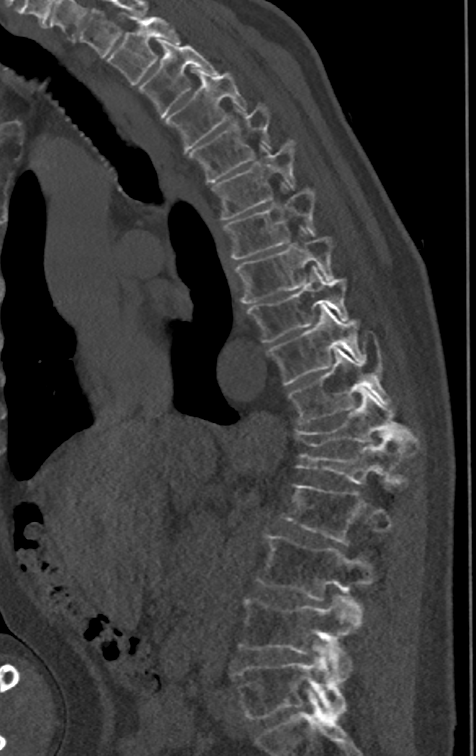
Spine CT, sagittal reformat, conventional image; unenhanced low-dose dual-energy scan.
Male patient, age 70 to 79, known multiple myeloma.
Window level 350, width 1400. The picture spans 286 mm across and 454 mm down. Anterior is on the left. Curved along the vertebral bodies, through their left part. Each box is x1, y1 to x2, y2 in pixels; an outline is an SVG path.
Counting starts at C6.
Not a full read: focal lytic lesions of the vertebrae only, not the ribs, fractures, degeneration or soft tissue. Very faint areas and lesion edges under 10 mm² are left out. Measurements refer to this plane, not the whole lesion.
Vertebrae in view: C6 to L5.
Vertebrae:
C6: x1=18 y1=0 x2=54 y2=27; C7: x1=49 y1=0 x2=86 y2=41; T1: x1=80 y1=0 x2=147 y2=57; T2: x1=108 y1=15 x2=180 y2=85; T3: x1=139 y1=39 x2=217 y2=117; T4: x1=165 y1=67 x2=245 y2=148; T5: x1=189 y1=106 x2=271 y2=181; T6: x1=212 y1=141 x2=294 y2=219; T7: x1=223 y1=183 x2=315 y2=258; T8: x1=236 y1=227 x2=333 y2=302; T9: x1=247 y1=267 x2=348 y2=342; T10: x1=266 y1=306 x2=377 y2=384; T11: x1=288 y1=345 x2=390 y2=424; T12: x1=296 y1=388 x2=408 y2=446; L1: x1=296 y1=426 x2=417 y2=483; L2: x1=282 y1=478 x2=403 y2=543; L3: x1=257 y1=536 x2=375 y2=599; L4: x1=238 y1=596 x2=362 y2=683; L5: x1=231 y1=643 x2=346 y2=718
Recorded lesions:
- 8 x 6 mm focal osteolytic lesion, at x1=65 y1=23 x2=75 y2=36.
- 11 x 4 mm focal osteolytic lesion, at x1=86 y1=33 x2=100 y2=45.
- 18 x 12 mm focal osteolytic lesion, at x1=152 y1=79 x2=175 y2=105.
- 11 x 10 mm focal osteolytic lesion, at x1=173 y1=111 x2=190 y2=127.
- 12 x 9 mm focal osteolytic lesion, in 2 parts (size of the first), x1=209 y1=144 x2=225 y2=158 and x1=210 y1=160 x2=218 y2=169.
- 12 x 8 mm focal osteolytic lesion, in 2 parts (size of the first), x1=246 y1=183 x2=258 y2=200 and x1=227 y1=202 x2=236 y2=210.
- 11 x 6 mm focal osteolytic lesion, at x1=254 y1=219 x2=263 y2=236.
- 4 x 3 mm focal osteolytic lesion, at x1=272 y1=213 x2=277 y2=217.
- 9 x 7 mm focal osteolytic lesion, at x1=296 y1=197 x2=308 y2=210.
- 17 x 8 mm focal osteolytic lesion, at x1=252 y1=263 x2=264 y2=290.
- 6 x 5 mm focal osteolytic lesion, at x1=293 y1=269 x2=302 y2=278.
- 7 x 5 mm focal osteolytic lesion, at x1=316 y1=243 x2=326 y2=251.
- 18 x 6 mm focal osteolytic lesion, in 2 parts (size of the first), x1=261 y1=307 x2=280 y2=332 and x1=274 y1=305 x2=292 y2=319.
- 19 x 12 mm focal osteolytic lesion, outline M305 292H308L311 297H315L316 294L319 292H324L325 294L323 297L318 298L313 302L310 306V314H306L304 311L298 308V305L301 302L300 296Z.
- 20 x 14 mm focal osteolytic lesion, in 2 parts (size of the first), outline M291 343H294L301 357L308 363V365L305 363L300 364L302 368L301 372H297L292 367V375L288 373L285 366V361L288 356Z and x1=303 y1=339 x2=328 y2=359.
- 22 x 14 mm focal osteolytic lesion, in 2 parts (size of the first), x1=322 y1=367 x2=356 y2=393 and x1=302 y1=401 x2=321 y2=413.
- 12 x 6 mm focal osteolytic lesion, at x1=363 y1=354 x2=375 y2=371.
- 10 x 5 mm focal osteolytic lesion, at x1=349 y1=419 x2=357 y2=434.
- 35 x 20 mm focal osteolytic lesion, outline M322 495H329L330 500L346 495L354 496V503L348 507L345 513L340 515L343 520L337 528H331L324 524L318 525V522L321 520L318 513H315L311 519H301L302 514L307 510L314 511L319 507L322 502L320 498Z.
- 37 x 24 mm focal osteolytic lesion, outline M282 542L295 549L305 551L311 559L315 558L319 552H323V558L330 565L326 576L319 577L318 573L301 574L289 582H279L270 578L272 576L269 573L270 569L281 560L277 551Z.
- 10 x 6 mm focal osteolytic lesion, at x1=345 y1=570 x2=361 y2=580.
- 12 x 7 mm focal osteolytic lesion, at x1=243 y1=687 x2=256 y2=705.
- 12 x 8 mm focal osteolytic lesion, at x1=262 y1=672 x2=274 y2=690.